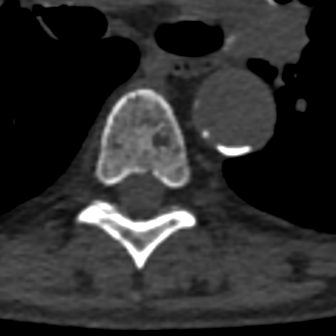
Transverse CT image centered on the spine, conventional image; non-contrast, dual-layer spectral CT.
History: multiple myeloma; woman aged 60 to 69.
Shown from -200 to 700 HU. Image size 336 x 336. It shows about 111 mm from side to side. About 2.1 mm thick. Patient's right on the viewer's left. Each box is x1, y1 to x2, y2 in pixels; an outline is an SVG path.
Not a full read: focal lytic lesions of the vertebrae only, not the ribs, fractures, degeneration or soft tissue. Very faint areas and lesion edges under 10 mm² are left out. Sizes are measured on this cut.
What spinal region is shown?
Thoracic spine.
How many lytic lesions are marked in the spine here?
One osteolytic lesion.
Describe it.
6 by 3 mm osteolytic lesion, at x1=152 y1=135 x2=168 y2=145.